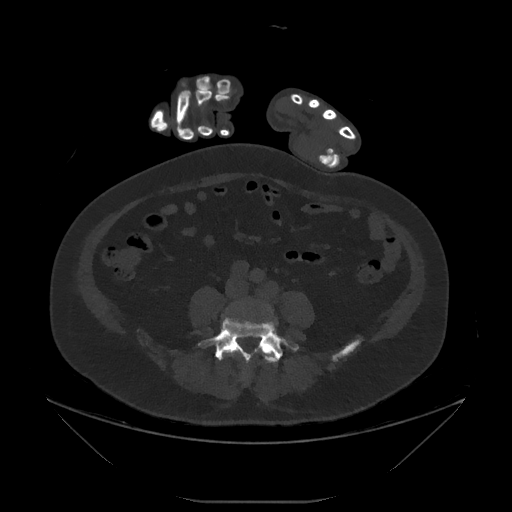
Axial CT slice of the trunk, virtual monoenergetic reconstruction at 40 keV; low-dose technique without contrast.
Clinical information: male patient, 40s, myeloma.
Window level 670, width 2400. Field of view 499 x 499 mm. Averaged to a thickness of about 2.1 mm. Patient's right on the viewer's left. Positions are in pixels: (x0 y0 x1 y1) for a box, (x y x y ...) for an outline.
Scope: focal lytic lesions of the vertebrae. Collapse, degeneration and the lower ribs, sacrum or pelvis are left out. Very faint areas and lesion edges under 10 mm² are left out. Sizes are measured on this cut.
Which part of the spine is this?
Region: lumbar spine.
Levels in the slice: L4 and L5.
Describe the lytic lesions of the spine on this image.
No lytic lesion is recorded on this cut.